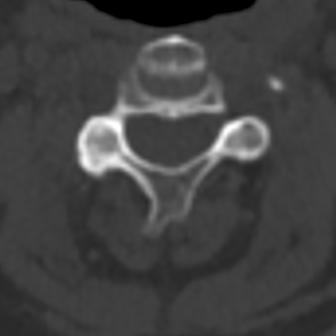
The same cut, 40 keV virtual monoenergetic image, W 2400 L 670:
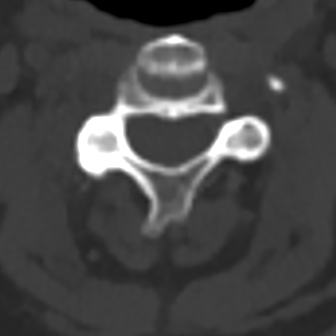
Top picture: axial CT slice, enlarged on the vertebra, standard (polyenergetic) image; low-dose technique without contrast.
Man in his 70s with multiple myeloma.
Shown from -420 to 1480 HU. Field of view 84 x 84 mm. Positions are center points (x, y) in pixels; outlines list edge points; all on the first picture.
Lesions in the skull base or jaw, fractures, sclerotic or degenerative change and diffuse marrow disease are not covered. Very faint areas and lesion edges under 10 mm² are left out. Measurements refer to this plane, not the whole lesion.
The slice lies in the cervical spine.
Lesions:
No focal lytic lesion is marked on this image.